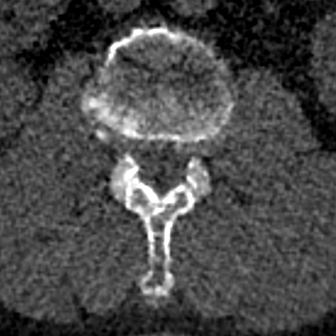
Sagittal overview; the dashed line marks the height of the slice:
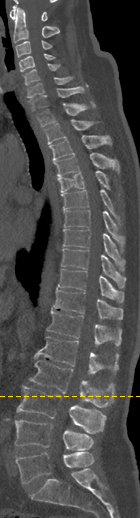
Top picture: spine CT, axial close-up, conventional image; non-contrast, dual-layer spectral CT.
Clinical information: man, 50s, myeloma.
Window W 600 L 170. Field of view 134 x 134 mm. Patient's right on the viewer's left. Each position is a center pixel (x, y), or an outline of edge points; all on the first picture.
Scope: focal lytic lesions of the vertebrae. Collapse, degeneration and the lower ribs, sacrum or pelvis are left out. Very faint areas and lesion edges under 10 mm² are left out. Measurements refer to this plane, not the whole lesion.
Levels in the slice: L2 and L3.
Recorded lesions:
| Label | Size on this cut | Position |
|---|---|---|
| osteolytic lesion | 9 x 5 mm | center (154, 275) |